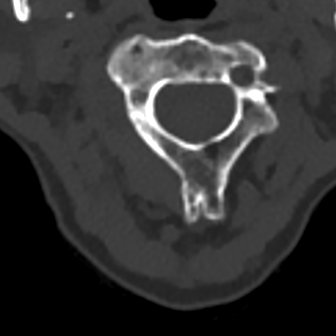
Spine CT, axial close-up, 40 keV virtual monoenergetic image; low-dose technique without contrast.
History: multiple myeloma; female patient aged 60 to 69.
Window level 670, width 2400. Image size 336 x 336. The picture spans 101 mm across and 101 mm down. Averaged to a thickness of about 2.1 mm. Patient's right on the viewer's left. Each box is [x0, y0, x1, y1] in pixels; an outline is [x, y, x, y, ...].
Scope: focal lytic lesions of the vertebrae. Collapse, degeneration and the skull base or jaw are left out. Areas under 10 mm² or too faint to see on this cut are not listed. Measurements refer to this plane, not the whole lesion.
This is C2.
Spine lesions on this image:
[{"label": "focal lytic lesion", "size": "11 by 8 mm", "location": "outline [188, 41, 193, 44, 188, 45, 187, 49, 200, 51, 203, 54, 202, 61, 195, 61, 191, 66, 186, 66, 179, 65, 172, 56, 166, 57, 174, 46]"}]